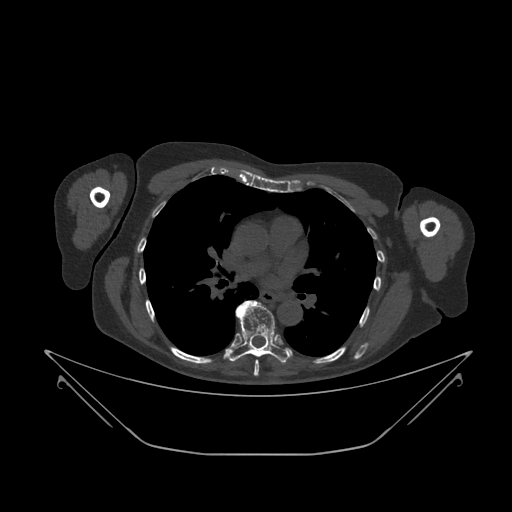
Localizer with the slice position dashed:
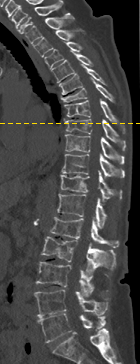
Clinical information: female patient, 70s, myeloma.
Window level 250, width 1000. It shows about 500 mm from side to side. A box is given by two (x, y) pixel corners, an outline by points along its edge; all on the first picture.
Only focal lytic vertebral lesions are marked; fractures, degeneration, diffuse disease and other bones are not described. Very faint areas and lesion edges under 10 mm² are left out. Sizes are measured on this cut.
Top picture: transverse CT image of the body, conventional reconstruction; non-contrast, dual-layer spectral CT.
The slice cuts parts of T7 and T8.
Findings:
1.4 x 0.8 cm focal lytic lesion, in 2 parts (size of the first), (244, 318)-(251, 330) and (253, 322)-(257, 327); attenuation near 0 HU. 2.4 x 1.3 cm focal lytic lesion, at (253, 308)-(270, 328); attenuation near 20 HU.
Summary: two focal lytic lesions. Largest: 2.4 x 1.3 cm.